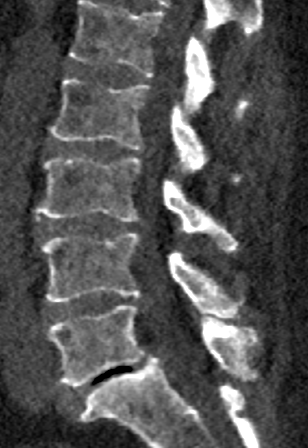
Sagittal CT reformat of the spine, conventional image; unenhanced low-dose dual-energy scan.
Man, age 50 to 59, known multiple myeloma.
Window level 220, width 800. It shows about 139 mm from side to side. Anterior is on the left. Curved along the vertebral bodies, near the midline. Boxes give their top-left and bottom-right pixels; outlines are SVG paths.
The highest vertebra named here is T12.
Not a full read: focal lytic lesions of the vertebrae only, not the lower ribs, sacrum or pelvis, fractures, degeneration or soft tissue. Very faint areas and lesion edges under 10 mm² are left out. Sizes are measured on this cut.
Levels shown: T12 to L5.
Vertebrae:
T12: x1=156 y1=0 x2=263 y2=34; L1: x1=71 y1=0 x2=245 y2=112; L2: x1=50 y1=80 x2=206 y2=171; L3: x1=36 y1=158 x2=237 y2=250; L4: x1=43 y1=234 x2=241 y2=317; L5: x1=49 y1=305 x2=254 y2=386
Spine lesions on this image:
| Finding | Size | Location |
|---|---|---|
| lytic lesion | 12 by 7 mm | x1=84 y1=20 x2=107 y2=35 |
| lytic lesion | 11 by 9 mm | x1=69 y1=86 x2=91 y2=107 |
| lytic lesion | 7 by 4 mm | x1=64 y1=173 x2=77 y2=184 |
| lytic lesion | 8 by 5 mm | x1=53 y1=249 x2=65 y2=265 |
| lytic lesion | 5 by 4 mm | x1=59 y1=330 x2=70 y2=340 |